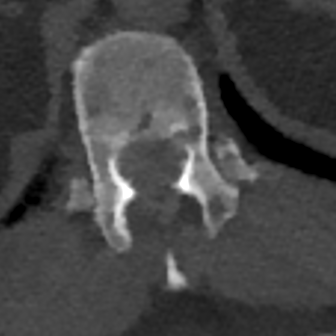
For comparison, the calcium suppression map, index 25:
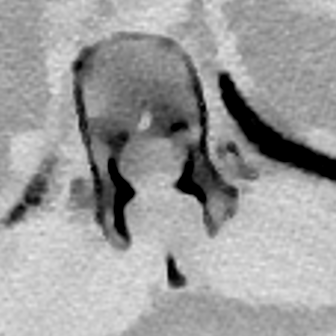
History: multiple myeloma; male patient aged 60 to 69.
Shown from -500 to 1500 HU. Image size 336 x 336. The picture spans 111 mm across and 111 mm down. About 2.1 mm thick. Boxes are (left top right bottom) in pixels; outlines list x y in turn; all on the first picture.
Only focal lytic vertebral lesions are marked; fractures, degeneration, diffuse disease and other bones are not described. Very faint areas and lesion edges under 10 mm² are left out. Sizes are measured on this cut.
First image: transverse CT image centered on the spine, monoenergetic 40 keV image; unenhanced low-dose dual-energy scan.
The slice lies in the thoracic spine.
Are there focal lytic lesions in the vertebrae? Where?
Focal lytic lesion, 0.6 x 0.4 cm, at (185 124 199 140).
Total: one focal lytic lesion.